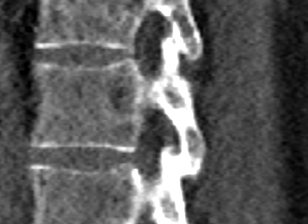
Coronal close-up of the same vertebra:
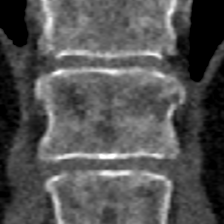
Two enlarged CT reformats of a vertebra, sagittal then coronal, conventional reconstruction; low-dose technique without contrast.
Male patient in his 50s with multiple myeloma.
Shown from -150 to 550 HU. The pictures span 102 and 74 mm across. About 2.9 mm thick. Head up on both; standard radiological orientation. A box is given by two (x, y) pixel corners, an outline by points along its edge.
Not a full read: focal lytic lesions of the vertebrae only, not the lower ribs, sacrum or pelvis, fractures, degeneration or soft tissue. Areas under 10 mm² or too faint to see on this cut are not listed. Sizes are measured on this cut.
The pictures show the thoracic and lumbar spine.
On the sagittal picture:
Focal osteolytic lesion, partly visible, at (49, 0)-(60, 26). Focal osteolytic lesion, partly visible, at (128, 0)-(142, 9). Focal osteolytic lesion, 8 mm, at (110, 87)-(125, 109).
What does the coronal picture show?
Partly visible focal osteolytic lesion, at (61, 0)-(75, 11). Focal osteolytic lesion, 13 mm, at (55, 83)-(86, 118); about 30 HU inside. 9 mm focal osteolytic lesion, at (95, 120)-(116, 147). 12 mm focal osteolytic lesion, outline (149, 86) (157, 89) (156, 94) (160, 99) (170, 100) (161, 121) (148, 106) (136, 101); about 60 HU inside.
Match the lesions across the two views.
The lesion at (110, 87)-(125, 109) (sagittal) is the one at (55, 83)-(86, 118) (coronal): 5 mm front to back, 10 mm side to side, 12 mm tall.